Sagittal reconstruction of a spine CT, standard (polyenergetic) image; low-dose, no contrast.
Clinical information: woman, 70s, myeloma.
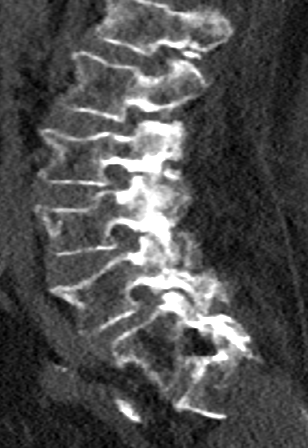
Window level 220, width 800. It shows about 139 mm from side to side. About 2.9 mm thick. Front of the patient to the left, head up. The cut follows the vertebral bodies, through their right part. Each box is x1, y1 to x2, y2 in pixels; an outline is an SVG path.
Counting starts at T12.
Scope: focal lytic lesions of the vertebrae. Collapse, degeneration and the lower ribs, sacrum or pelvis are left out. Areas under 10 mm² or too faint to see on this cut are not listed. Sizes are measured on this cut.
Vertebrae in view: T12 to L5.
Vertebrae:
T12: x1=95 y1=0 x2=232 y2=56; L1: x1=61 y1=51 x2=206 y2=121; L2: x1=39 y1=120 x2=184 y2=219; L3: x1=35 y1=176 x2=193 y2=257; L4: x1=50 y1=236 x2=227 y2=333; L5: x1=112 y1=293 x2=249 y2=389
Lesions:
| Label | Size on this cut | Position |
|---|---|---|
| lytic lesion | 1.2 x 0.7 cm | x1=135 y1=21 x2=161 y2=38 |
| lytic lesion | 1.2 x 0.7 cm | x1=67 y1=147 x2=87 y2=170 |
| lytic lesion | 1.4 x 1.2 cm | x1=91 y1=273 x2=120 y2=299 |
| lytic lesion | 2.3 x 1.2 cm | x1=138 y1=331 x2=172 y2=371 |